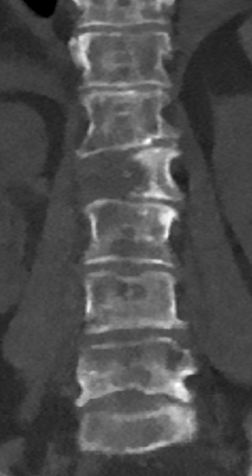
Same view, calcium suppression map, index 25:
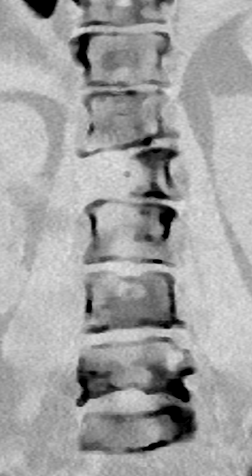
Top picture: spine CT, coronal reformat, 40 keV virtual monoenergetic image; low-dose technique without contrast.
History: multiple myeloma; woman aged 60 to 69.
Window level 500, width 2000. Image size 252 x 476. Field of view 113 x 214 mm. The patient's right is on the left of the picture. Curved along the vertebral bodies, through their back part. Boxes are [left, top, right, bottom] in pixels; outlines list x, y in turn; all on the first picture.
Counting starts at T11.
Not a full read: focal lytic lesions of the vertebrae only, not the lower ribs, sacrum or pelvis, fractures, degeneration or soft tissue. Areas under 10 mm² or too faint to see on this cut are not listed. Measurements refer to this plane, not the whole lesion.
Levels shown: T11 to L5.
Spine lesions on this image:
Partly shown focal lytic lesion, at [141, 0, 171, 18].
14 x 6 mm focal lytic lesion, at [140, 46, 154, 74].
14 x 8 mm focal lytic lesion, at [98, 204, 116, 232].
10 x 7 mm focal lytic lesion, at [166, 346, 182, 367].